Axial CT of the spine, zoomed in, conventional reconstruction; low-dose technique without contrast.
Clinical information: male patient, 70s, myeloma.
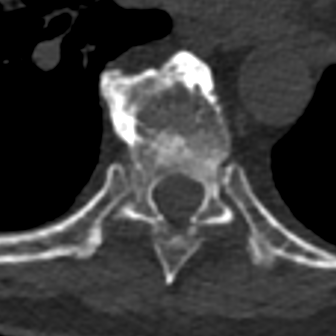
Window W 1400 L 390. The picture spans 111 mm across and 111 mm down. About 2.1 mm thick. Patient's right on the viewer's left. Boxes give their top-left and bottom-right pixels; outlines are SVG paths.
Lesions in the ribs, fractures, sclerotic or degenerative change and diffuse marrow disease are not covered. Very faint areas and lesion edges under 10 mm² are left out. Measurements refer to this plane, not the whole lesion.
Region: thoracic spine.
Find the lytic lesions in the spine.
[{"label": "lytic lesion", "size": "12 mm", "location": "x1=155 y1=90 x2=189 y2=107"}]